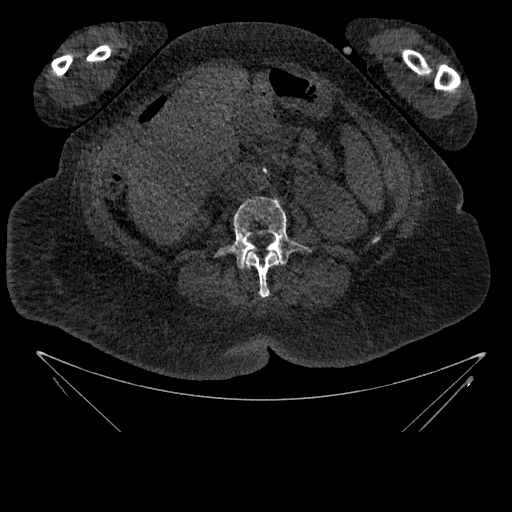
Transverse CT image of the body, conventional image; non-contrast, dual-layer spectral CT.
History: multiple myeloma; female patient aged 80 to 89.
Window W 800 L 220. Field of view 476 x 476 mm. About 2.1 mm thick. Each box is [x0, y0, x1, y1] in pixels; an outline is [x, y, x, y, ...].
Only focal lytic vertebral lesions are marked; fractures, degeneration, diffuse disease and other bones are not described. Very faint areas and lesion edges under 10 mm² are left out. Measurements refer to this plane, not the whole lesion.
The slice lies in the lumbar spine.
Levels in the slice: L2 and L3.
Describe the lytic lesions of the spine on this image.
Focal lytic lesion, 19 x 14 mm, at [248, 216, 268, 231]. 9 x 5 mm focal lytic lesion, at [282, 241, 287, 249].
In all, two focal lytic lesions on this image. The largest measures 19 x 14 mm.